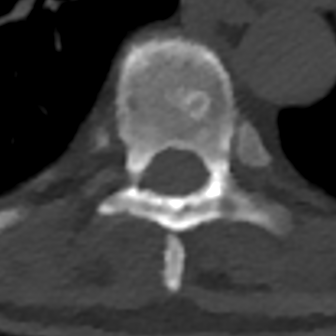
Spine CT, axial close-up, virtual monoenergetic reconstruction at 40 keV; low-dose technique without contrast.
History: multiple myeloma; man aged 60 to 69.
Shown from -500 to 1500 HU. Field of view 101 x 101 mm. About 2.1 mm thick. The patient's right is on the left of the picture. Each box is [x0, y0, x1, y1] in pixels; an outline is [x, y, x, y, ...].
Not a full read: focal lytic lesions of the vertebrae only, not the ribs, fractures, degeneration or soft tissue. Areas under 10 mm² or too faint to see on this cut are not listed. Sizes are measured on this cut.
The slice lies in the thoracic spine.
Vertebra: [100, 39, 291, 233].
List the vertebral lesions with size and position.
No focal lytic lesion is marked on this image.